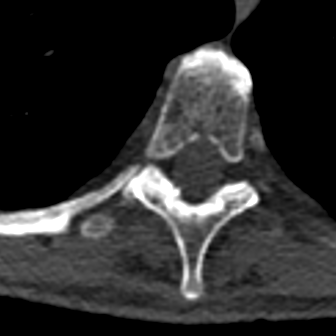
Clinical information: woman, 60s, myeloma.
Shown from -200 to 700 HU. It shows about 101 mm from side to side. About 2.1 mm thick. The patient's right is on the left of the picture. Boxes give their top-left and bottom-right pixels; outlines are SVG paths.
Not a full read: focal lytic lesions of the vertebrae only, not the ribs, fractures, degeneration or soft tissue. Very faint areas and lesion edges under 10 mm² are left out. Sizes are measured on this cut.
Axial CT slice, enlarged on the vertebra, standard (polyenergetic) image; low-dose, no contrast.
The slice lies in the thoracic spine.
The slice cuts parts of T3, T4 and T5.
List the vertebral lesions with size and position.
Lytic lesion, 7 mm, at x1=167 y1=102 x2=182 y2=123.